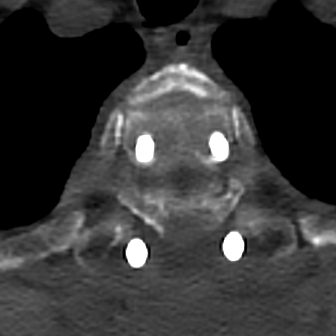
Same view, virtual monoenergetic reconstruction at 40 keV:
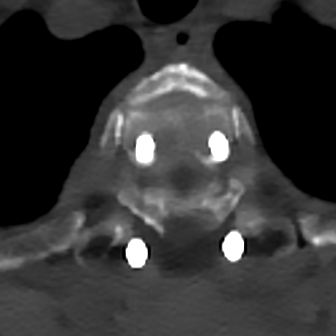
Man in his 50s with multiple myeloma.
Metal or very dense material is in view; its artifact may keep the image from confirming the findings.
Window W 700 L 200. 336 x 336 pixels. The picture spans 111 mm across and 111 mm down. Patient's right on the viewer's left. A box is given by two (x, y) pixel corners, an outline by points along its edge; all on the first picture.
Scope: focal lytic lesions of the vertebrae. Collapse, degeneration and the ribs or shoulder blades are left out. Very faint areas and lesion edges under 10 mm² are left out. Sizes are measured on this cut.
First image: axial CT slice, enlarged on the vertebra, monoenergetic 80 keV image; non-contrast, dual-layer spectral CT.
The slice lies in the thoracic spine.
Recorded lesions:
No lytic lesion was outlined on this cut.